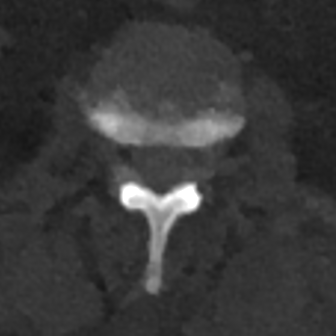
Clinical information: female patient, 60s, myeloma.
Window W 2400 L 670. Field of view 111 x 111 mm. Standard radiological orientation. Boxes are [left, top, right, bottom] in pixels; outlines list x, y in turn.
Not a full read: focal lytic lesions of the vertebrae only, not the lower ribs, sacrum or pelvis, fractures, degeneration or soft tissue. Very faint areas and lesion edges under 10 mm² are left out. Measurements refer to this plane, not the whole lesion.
Axial CT of the spine, zoomed in, virtual monoenergetic reconstruction at 40 keV; low-dose technique without contrast.
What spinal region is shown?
Region: lumbar spine.
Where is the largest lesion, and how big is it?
No lytic lesion was outlined on this cut.